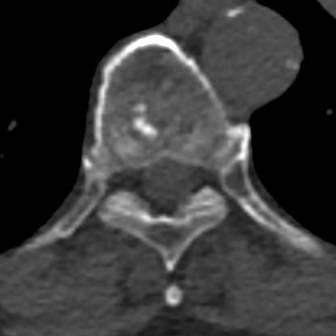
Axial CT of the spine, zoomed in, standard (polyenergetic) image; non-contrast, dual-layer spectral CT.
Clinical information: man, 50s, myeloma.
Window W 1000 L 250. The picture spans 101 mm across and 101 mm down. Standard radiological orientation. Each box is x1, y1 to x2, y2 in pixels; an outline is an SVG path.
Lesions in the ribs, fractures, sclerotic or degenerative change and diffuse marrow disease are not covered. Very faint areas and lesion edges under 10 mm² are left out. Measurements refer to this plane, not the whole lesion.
The slice lies in the thoracic spine.
The slice cuts parts of T7 and T8.
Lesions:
- Osteolytic lesion, 1.9 x 1.2 cm, outline M142 49L162 50V62L165 65H173L177 77H185V91L174 81H164L157 87L151 81L125 82L124 77L134 69V60Z.